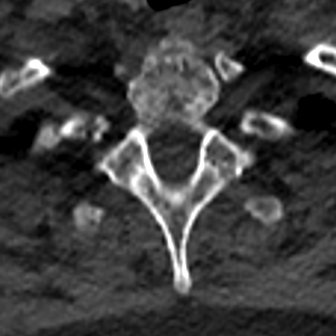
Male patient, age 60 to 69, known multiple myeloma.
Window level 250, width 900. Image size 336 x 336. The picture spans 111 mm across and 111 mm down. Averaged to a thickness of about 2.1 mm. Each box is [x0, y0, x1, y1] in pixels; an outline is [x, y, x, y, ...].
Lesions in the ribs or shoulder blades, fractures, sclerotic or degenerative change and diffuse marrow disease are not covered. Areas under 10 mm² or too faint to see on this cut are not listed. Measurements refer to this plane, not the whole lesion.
Axial CT of the spine, zoomed in, standard (polyenergetic) image; low-dose, no contrast.
The slice lies in the thoracic spine.
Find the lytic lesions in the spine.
Lytic lesion, 1.1 x 0.5 cm, at [180, 62, 208, 85].